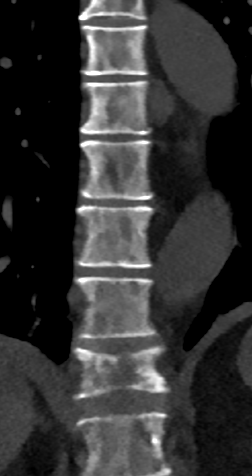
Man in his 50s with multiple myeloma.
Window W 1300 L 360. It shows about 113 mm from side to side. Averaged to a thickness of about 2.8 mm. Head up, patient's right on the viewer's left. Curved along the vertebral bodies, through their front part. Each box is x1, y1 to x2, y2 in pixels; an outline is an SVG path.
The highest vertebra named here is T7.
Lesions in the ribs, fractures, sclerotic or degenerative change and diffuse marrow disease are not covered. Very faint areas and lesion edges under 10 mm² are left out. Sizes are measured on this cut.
Coronal reconstruction of a spine CT, 40 keV virtual monoenergetic image; low-dose, no contrast.
Vertebrae in view: T7 to L2.
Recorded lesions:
Lytic lesion, partly visible, at x1=122 y1=0 x2=135 y2=10.
Lytic lesion, 7 mm, at x1=107 y1=54 x2=117 y2=66.
Lytic lesion, 4 mm, at x1=112 y1=32 x2=121 y2=37.
Lytic lesion, 19 mm, at x1=103 y1=152 x2=121 y2=191.
Lytic lesion, 15 mm, at x1=111 y1=359 x2=137 y2=386.
Lytic lesion, 13 mm, at x1=134 y1=420 x2=149 y2=445.